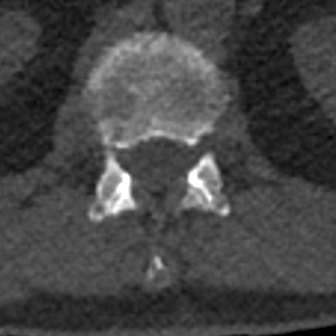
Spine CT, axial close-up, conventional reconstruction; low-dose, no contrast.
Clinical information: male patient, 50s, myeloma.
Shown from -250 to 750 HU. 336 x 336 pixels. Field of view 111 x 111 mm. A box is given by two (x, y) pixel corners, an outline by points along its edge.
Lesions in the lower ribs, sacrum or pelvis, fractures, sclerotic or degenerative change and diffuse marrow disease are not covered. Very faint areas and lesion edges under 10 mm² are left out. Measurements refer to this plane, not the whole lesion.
The slice lies in the thoracic and lumbar spine.
The vertebra's cross-section is at (87, 32)-(228, 221).
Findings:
No focal lytic lesion is marked on this image.